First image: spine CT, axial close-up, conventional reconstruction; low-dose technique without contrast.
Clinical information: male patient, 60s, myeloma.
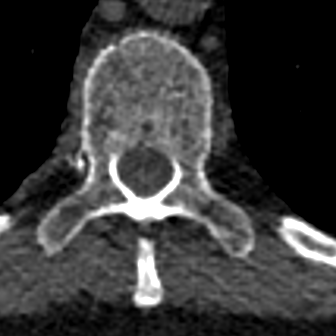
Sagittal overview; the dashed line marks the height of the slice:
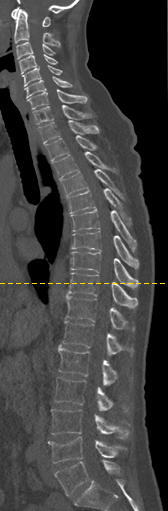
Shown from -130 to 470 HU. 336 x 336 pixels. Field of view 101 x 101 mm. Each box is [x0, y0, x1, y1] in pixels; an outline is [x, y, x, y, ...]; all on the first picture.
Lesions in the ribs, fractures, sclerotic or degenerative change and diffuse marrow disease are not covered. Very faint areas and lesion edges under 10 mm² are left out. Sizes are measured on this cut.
Levels in the slice: T9 and T10.
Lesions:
[{"label": "osteolytic lesion", "size": "8 x 6 mm", "location": "[91, 111, 112, 136]"}]